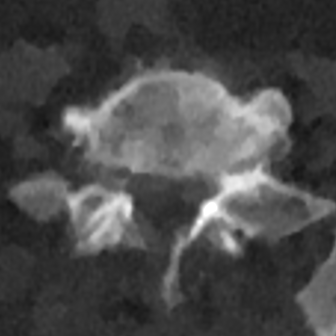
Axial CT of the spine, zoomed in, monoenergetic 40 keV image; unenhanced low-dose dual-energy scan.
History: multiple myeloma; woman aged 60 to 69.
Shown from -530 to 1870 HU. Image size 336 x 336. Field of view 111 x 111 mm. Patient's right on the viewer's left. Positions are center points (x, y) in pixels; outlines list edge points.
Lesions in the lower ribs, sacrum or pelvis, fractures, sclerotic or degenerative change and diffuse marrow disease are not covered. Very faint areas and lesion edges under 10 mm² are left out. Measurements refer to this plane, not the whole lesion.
Lumbar spine.
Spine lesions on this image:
No lytic lesion was outlined on this cut.